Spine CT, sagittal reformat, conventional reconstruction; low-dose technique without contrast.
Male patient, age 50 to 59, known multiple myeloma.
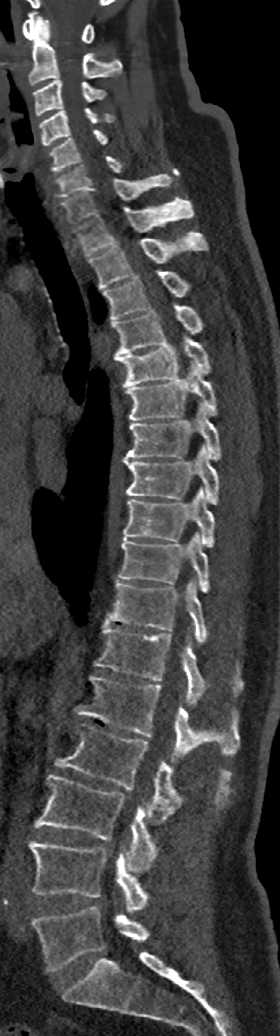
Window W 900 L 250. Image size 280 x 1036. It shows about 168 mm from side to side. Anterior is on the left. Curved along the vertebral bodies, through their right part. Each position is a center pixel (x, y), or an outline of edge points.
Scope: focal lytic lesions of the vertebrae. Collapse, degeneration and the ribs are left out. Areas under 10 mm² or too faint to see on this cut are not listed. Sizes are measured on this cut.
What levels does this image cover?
Vertebrae in view: C1 to L5.
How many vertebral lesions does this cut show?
Four focal osteolytic lesions.
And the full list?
- Focal osteolytic lesion, 8 x 2 mm, at center (48, 130).
- Focal osteolytic lesion, 9 x 7 mm, at center (138, 372).
- Focal osteolytic lesion, 9 x 6 mm, at center (169, 435).
- Focal osteolytic lesion, 13 x 8 mm, at center (163, 516).